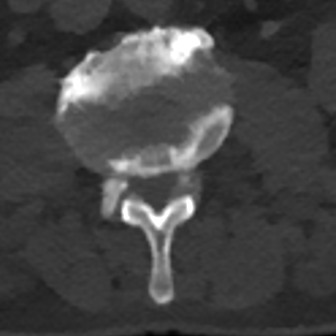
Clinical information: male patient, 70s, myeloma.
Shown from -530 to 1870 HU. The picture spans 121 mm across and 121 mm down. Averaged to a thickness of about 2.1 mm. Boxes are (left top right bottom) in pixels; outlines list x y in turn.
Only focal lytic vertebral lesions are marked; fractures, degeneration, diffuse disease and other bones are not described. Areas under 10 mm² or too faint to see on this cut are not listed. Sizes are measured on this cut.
Axial CT slice, enlarged on the vertebra, 40 keV virtual monoenergetic image; unenhanced low-dose dual-energy scan.
Region: lumbar spine.
Levels in the slice: L2 and L3.
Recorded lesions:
No lytic lesion was outlined on this cut.